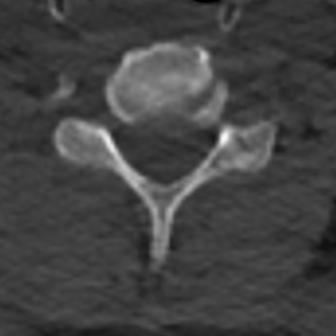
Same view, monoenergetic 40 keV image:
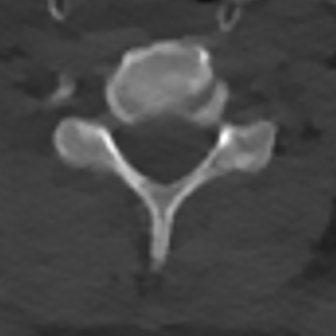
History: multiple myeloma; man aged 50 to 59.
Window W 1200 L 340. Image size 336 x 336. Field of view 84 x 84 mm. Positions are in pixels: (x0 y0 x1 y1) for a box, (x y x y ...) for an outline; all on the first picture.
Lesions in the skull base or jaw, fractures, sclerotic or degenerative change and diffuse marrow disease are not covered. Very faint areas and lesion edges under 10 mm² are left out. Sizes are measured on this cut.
Top picture: transverse CT image centered on the spine, conventional image; non-contrast, dual-layer spectral CT.
The slice lies in the cervical spine.
The slice cuts parts of C5 and C6.
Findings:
No lytic lesion was outlined on this cut.